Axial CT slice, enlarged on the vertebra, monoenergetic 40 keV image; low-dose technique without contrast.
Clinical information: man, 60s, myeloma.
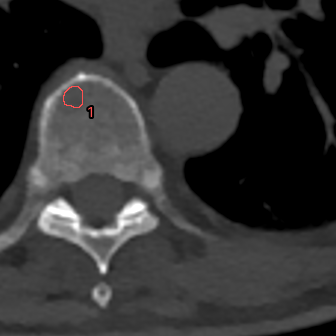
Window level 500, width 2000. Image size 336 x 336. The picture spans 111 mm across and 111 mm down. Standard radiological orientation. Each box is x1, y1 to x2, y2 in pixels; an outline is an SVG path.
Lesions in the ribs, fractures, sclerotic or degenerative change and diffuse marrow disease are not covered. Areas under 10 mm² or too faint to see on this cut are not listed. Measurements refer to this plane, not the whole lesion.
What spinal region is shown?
Region: thoracic spine.
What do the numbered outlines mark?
1. 0.7 x 0.6 cm osteolytic lesion, at x1=64 y1=87 x2=81 y2=106.